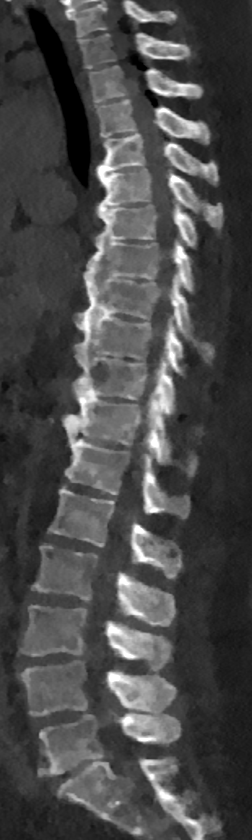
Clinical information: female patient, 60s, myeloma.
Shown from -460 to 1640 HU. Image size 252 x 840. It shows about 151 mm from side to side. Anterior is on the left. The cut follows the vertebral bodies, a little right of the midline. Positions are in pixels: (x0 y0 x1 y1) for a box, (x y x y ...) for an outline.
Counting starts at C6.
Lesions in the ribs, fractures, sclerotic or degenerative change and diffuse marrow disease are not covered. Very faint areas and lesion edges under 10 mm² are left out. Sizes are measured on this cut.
Spine CT, sagittal reformat, 40 keV virtual monoenergetic image; unenhanced low-dose dual-energy scan.
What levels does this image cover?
Vertebrae in view: C6 to L5.
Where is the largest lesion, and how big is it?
21 x 8 mm focal lytic lesion, at (94 254 108 287).
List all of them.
7 x 4 mm focal lytic lesion, at (96 12 102 22).
5 x 4 mm focal lytic lesion, at (129 143 136 150).
21 x 8 mm focal lytic lesion, at (94 254 108 287).
6 x 3 mm focal lytic lesion, at (104 294 109 302).
7 x 5 mm focal lytic lesion, at (88 347 97 354).
12 x 11 mm focal lytic lesion, at (90 362 108 381).
6 x 5 mm focal lytic lesion, at (169 549 176 557).
6 x 5 mm focal lytic lesion, at (46 551 53 559).